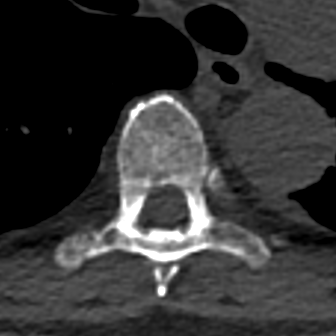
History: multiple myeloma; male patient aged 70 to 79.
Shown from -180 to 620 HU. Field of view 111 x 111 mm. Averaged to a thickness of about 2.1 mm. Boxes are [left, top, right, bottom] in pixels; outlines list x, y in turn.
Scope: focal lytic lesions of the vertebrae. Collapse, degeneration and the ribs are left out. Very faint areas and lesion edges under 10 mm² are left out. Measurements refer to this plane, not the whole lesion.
Transverse CT image centered on the spine, conventional reconstruction; low-dose technique without contrast.
Thoracic spine.
The slice cuts parts of T5 and T6.
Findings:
No lytic lesion was outlined on this cut.